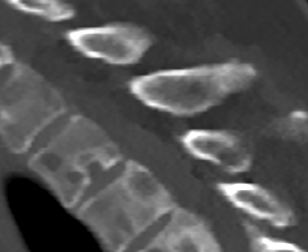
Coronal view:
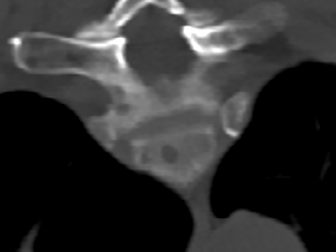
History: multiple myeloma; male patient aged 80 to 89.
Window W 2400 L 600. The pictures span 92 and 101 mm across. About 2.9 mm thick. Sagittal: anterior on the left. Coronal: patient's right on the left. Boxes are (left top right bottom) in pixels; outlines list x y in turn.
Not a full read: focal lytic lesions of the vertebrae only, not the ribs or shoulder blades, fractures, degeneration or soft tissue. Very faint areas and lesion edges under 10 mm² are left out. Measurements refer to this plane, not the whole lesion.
Sagittal and coronal CT close-ups of one vertebra, virtual monoenergetic reconstruction at 40 keV; non-contrast, dual-layer spectral CT.
Region: cervical and thoracic spine.
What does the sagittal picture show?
| Finding | Size | Location |
|---|---|---|
| focal lytic lesion | 6 x 5 mm | (41 154 59 170) |
| focal lytic lesion | 5 x 4 mm | (67 170 82 183) |
| focal lytic lesion | 7 x 5 mm | (133 178 154 195) |
| focal lytic lesion | partly visible | (181 242 196 251) |
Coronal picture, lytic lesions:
| Label | Size on this cut | Position |
|---|---|---|
| focal lytic lesion | 6 x 5 mm | (161 146 176 163) |
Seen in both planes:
Sagittal (41 154 59 170) matches coronal (161 146 176 163).